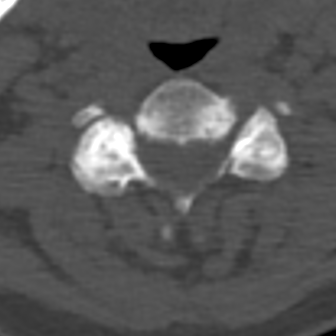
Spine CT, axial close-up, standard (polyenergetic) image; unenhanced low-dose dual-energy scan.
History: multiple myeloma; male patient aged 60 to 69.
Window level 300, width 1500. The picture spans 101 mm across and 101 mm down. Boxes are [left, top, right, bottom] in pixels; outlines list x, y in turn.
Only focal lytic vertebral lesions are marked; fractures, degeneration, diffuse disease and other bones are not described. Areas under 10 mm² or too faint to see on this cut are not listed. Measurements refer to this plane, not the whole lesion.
Cervical spine.
Recorded lesions:
No focal lytic lesion is marked on this image.